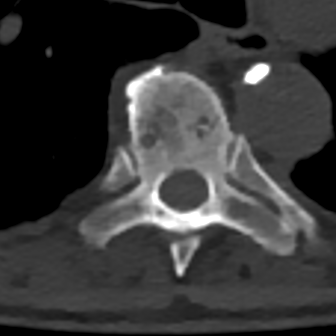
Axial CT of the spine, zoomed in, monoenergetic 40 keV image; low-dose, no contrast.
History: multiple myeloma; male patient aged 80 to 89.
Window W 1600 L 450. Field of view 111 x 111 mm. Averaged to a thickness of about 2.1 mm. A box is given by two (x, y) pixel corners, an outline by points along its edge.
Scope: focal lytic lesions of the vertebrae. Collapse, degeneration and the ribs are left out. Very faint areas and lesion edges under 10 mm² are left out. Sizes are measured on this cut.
Region: thoracic spine.
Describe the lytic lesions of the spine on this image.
| Finding | Size | Location |
|---|---|---|
| focal lytic lesion | 11 x 7 mm | (141, 117)-(163, 148) |